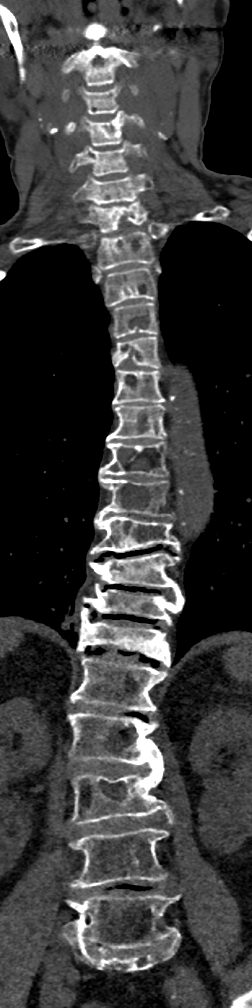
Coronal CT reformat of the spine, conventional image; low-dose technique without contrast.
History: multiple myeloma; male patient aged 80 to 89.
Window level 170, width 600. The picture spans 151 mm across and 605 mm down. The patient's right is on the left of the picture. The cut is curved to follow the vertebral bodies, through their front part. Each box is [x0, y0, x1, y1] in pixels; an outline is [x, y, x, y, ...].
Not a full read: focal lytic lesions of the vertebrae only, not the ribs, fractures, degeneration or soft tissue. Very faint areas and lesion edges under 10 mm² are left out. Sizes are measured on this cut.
Levels shown: C1 to L5.
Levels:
C1: [86, 25, 103, 38]
C2: [62, 47, 136, 84]
C3: [63, 87, 136, 113]
C4: [65, 111, 142, 145]
C5: [70, 142, 145, 175]
C6: [73, 174, 153, 203]
C7: [83, 201, 147, 232]
T1: [98, 231, 154, 269]
T2: [104, 268, 157, 305]
T3: [112, 303, 157, 336]
T4: [112, 337, 160, 367]
T5: [114, 370, 163, 403]
T6: [107, 405, 165, 439]
T7: [99, 442, 167, 476]
T8: [97, 479, 171, 520]
T9: [91, 517, 178, 552]
T10: [90, 554, 183, 606]
T11: [85, 584, 180, 623]
T12: [78, 608, 170, 665]
L1: [70, 658, 165, 711]
L2: [68, 714, 162, 769]
L3: [72, 770, 169, 823]
L4: [70, 828, 168, 886]
L5: [63, 896, 179, 959]
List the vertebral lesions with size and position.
- Focal lytic lesion, 8 by 6 mm, at [92, 55, 103, 65].
- Focal lytic lesion, 7 by 5 mm, at [104, 125, 114, 133].
- Focal lytic lesion, 4 by 3 mm, at [120, 215, 126, 219].
- Focal lytic lesion, 4 by 3 mm, at [117, 240, 122, 246].
- Focal lytic lesion, 10 by 6 mm, at [131, 237, 140, 250].
- Focal lytic lesion, 6 by 5 mm, at [138, 284, 146, 293].
- Focal lytic lesion, 14 by 9 mm, at [128, 313, 150, 328].
- Focal lytic lesion, 8 by 5 mm, seen as 2 separate areas, of which the first was measured, [131, 351, 142, 360] and [121, 344, 127, 350].
- Focal lytic lesion, 9 by 8 mm, at [125, 374, 138, 387].
- Focal lytic lesion, 16 by 11 mm, at [138, 413, 158, 433].
- Focal lytic lesion, 28 by 15 mm, seen as 2 separate areas, of which the first was measured, outline [121, 447, 131, 448, 136, 452, 140, 452, 146, 448, 155, 448, 158, 451, 161, 449, 159, 458, 160, 464, 148, 471, 137, 469, 126, 470, 117, 458, 117, 449] and [109, 465, 118, 471].
- Focal lytic lesion, 22 by 16 mm, outline [127, 483, 137, 486, 144, 486, 149, 491, 151, 497, 149, 503, 144, 509, 125, 509, 122, 507, 119, 500, 120, 496, 116, 492].
- Focal lytic lesion, 7 by 5 mm, at [159, 506, 168, 513].
- Focal lytic lesion, 9 by 6 mm, at [106, 536, 119, 545].
- Focal lytic lesion, 20 by 11 mm, seen as 2 separate areas, of which the first was measured, [133, 524, 165, 541] and [122, 521, 131, 534].
- Focal lytic lesion, 8 by 3 mm, at [111, 564, 123, 570].
- Focal lytic lesion, 5 by 3 mm, at [109, 599, 116, 603].
- Focal lytic lesion, 7 by 5 mm, at [103, 629, 112, 638].
- Focal lytic lesion, 11 by 8 mm, at [125, 676, 138, 692].
- Focal lytic lesion, 22 by 14 mm, at [104, 727, 136, 754].
- Focal lytic lesion, 19 by 7 mm, at [78, 785, 90, 815].
- Focal lytic lesion, 19 by 12 mm, at [99, 781, 126, 801].
- Focal lytic lesion, 16 by 7 mm, at [140, 842, 152, 868].
- Focal lytic lesion, 21 by 18 mm, seen as 2 separate areas, of which the first was measured, outline [142, 906, 150, 910, 152, 917, 147, 923, 149, 926, 147, 929, 147, 933, 142, 938, 136, 939, 133, 927, 130, 926, 125, 928, 125, 925, 127, 925, 128, 922, 122, 919, 122, 916, 134, 916, 136, 918, 135, 920, 139, 922, 140, 907] and [155, 917, 165, 931].